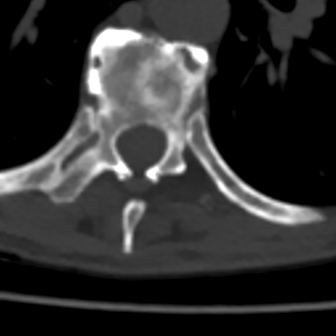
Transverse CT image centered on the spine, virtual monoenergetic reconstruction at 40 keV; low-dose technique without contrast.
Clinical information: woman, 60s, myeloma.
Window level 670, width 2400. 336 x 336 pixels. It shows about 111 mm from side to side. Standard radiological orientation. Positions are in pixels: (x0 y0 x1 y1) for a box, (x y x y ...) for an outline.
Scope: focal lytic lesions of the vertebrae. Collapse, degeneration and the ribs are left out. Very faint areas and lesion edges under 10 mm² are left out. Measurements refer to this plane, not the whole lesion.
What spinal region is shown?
The slice lies in the thoracic spine.
The slice cuts parts of T7 and T8.
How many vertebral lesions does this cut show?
No lytic lesion was outlined on this cut.